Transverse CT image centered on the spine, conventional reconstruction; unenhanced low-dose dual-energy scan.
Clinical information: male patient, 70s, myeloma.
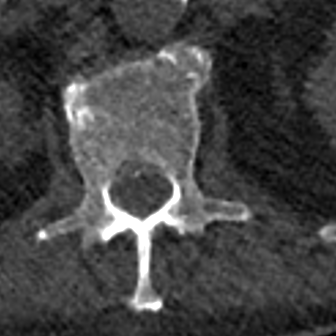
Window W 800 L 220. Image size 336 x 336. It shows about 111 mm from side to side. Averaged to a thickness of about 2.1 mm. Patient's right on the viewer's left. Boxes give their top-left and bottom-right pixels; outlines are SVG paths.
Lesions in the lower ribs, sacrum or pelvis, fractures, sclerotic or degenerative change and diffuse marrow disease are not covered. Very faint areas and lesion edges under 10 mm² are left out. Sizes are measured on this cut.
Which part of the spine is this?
Lumbar spine.
The vertebra's cross-section is at x1=37 y1=46 x2=251 y2=310.
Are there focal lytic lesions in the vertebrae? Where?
No lytic lesion is recorded on this cut.